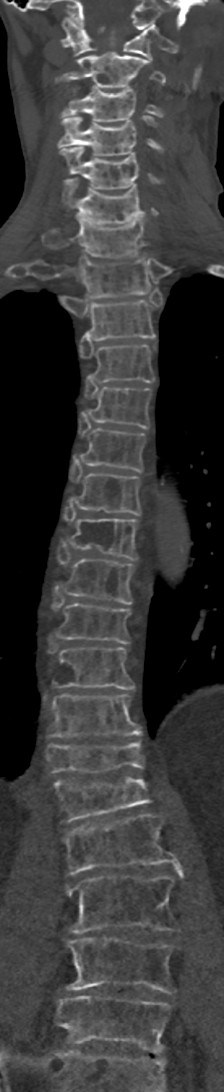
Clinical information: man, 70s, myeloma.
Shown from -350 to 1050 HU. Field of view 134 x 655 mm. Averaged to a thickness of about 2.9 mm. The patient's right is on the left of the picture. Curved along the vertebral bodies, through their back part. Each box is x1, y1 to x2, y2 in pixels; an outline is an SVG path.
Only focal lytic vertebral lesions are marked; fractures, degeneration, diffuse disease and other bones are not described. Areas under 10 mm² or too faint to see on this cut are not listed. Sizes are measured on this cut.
Coronal reconstruction of a spine CT, standard (polyenergetic) image; unenhanced low-dose dual-energy scan.
Vertebrae in view: C1 to L5.
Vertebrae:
C1: x1=60 y1=18 x2=178 y2=59
C2: x1=59 y1=52 x2=165 y2=87
C3: x1=62 y1=86 x2=163 y2=121
C4: x1=57 y1=116 x2=161 y2=155
C5: x1=60 y1=146 x2=160 y2=189
C6: x1=62 y1=179 x2=158 y2=224
C7: x1=42 y1=213 x2=148 y2=258
T1: x1=81 y1=256 x2=150 y2=298
T2: x1=88 y1=300 x2=155 y2=340
T3: x1=94 y1=344 x2=155 y2=382
T4: x1=89 y1=387 x2=151 y2=427
T5: x1=81 y1=429 x2=145 y2=471
T6: x1=76 y1=473 x2=140 y2=514
T7: x1=70 y1=519 x2=137 y2=559
T8: x1=65 y1=559 x2=134 y2=603
T9: x1=57 y1=604 x2=130 y2=643
T10: x1=52 y1=647 x2=135 y2=689
T11: x1=47 y1=695 x2=142 y2=736
T12: x1=45 y1=743 x2=145 y2=772
L1: x1=53 y1=777 x2=150 y2=821
L2: x1=63 y1=814 x2=179 y2=874
L3: x1=66 y1=876 x2=176 y2=932
L4: x1=66 y1=938 x2=175 y2=993
L5: x1=55 y1=995 x2=170 y2=1053
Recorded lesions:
- Focal osteolytic lesion, 7 mm, at x1=161 y1=42 x2=172 y2=46.
- Focal osteolytic lesion, 9 mm, at x1=97 y1=74 x2=109 y2=83.
- Focal osteolytic lesion, 7 mm, seen as 2 separate areas, of which the first was measured, x1=123 y1=165 x2=133 y2=174 and x1=111 y1=170 x2=118 y2=178.
- Focal osteolytic lesion, 5 mm, at x1=103 y1=274 x2=108 y2=280.
- Focal osteolytic lesion, 13 mm, at x1=135 y1=264 x2=145 y2=285; about 30 HU inside.
- Focal osteolytic lesion, 6 mm, at x1=143 y1=324 x2=148 y2=332.
- Focal osteolytic lesion, 11 mm, at x1=99 y1=352 x2=108 y2=367.
- Focal osteolytic lesion, 9 mm, seen as 3 separate areas, of which the first was measured, x1=141 y1=365 x2=150 y2=378, x1=136 y1=353 x2=141 y2=363 and x1=133 y1=368 x2=137 y2=376.
- Focal osteolytic lesion, 6 mm, at x1=104 y1=409 x2=111 y2=417.
- Focal osteolytic lesion, 6 mm, at x1=137 y1=412 x2=145 y2=421.
- Focal osteolytic lesion, 20 mm, at x1=110 y1=439 x2=135 y2=461; about 0 HU inside.
- Focal osteolytic lesion, 15 mm, seen as 2 separate areas, of which the first was measured, x1=104 y1=478 x2=121 y2=501 and x1=131 y1=491 x2=135 y2=507; about -30 HU inside.
- Focal osteolytic lesion, 34 mm, outline M83 522H110L114 524V528L118 527L117 524H120L121 528L130 526V531L122 533L117 544H113L107 549H104L102 545L93 541L82 543L75 540V538L82 533L80 525Z; about -40 HU inside.
- Focal osteolytic lesion, 5 mm, at x1=88 y1=568 x2=94 y2=575.
- Focal osteolytic lesion, 17 mm, at x1=104 y1=568 x2=117 y2=595; about -50 HU inside.
- Focal osteolytic lesion, 10 mm, at x1=73 y1=614 x2=82 y2=630.
- Focal osteolytic lesion, 10 mm, at x1=108 y1=615 x2=116 y2=630.
- Focal osteolytic lesion, 13 mm, at x1=55 y1=664 x2=75 y2=683; about -60 HU inside.
- Focal osteolytic lesion, 9 mm, seen as 2 separate areas, of which the first was measured, x1=108 y1=671 x2=119 y2=681 and x1=112 y1=652 x2=117 y2=666.
- Focal osteolytic lesion, 7 mm, seen as 2 separate areas, of which the first was measured, x1=107 y1=711 x2=111 y2=722 and x1=115 y1=704 x2=121 y2=711.
- Focal osteolytic lesion, 8 mm, at x1=117 y1=751 x2=128 y2=761.
- Focal osteolytic lesion, 14 mm, at x1=89 y1=794 x2=111 y2=802; about 20 HU inside.
- Focal osteolytic lesion, 6 mm, at x1=128 y1=789 x2=134 y2=798.
- Focal osteolytic lesion, 14 mm, at x1=71 y1=841 x2=88 y2=864; about -20 HU inside.
- Focal osteolytic lesion, 23 mm, at x1=128 y1=819 x2=148 y2=857; about 0 HU inside.
- Focal osteolytic lesion, 29 mm, seen as 2 separate areas, of which the first was measured, outline M123 883H135L142 886L143 888H146L148 891L153 888L160 887L161 884L164 883H166V885L161 897V901L157 902L154 907H146L142 904H136L141 902L137 890H134L131 886L119 887Z and x1=85 y1=894 x2=101 y2=911; about -20 HU inside.
- Focal osteolytic lesion, 9 mm, at x1=86 y1=948 x2=94 y2=961.
- Focal osteolytic lesion, 20 mm, at x1=146 y1=949 x2=160 y2=980; about -50 HU inside.
- Focal osteolytic lesion, 7 mm, at x1=147 y1=1008 x2=158 y2=1012.